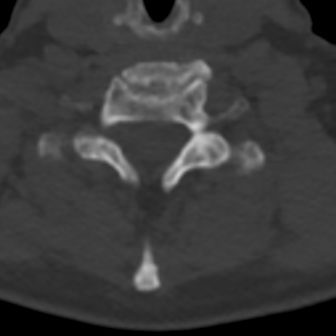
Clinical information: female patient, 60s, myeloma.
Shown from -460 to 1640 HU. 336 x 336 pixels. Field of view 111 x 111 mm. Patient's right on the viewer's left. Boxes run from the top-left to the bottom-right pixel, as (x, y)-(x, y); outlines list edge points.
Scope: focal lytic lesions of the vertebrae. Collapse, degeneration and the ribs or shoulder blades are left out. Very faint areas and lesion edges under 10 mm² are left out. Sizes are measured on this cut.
Transverse CT image centered on the spine, conventional reconstruction; non-contrast, dual-layer spectral CT.
Cervical and thoracic spine.
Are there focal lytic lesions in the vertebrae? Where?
No lytic lesion is recorded on this cut.